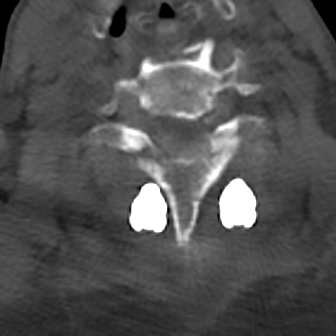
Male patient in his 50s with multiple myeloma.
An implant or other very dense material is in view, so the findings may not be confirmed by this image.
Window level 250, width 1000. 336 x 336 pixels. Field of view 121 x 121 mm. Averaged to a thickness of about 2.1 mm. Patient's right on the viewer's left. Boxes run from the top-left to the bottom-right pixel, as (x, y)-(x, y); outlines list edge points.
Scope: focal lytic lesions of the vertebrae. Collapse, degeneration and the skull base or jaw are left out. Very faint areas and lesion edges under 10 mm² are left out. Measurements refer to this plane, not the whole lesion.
Axial CT of the spine, zoomed in, standard (polyenergetic) image; non-contrast, dual-layer spectral CT.
The slice lies in the cervical spine.
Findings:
No lytic lesion was outlined on this cut.